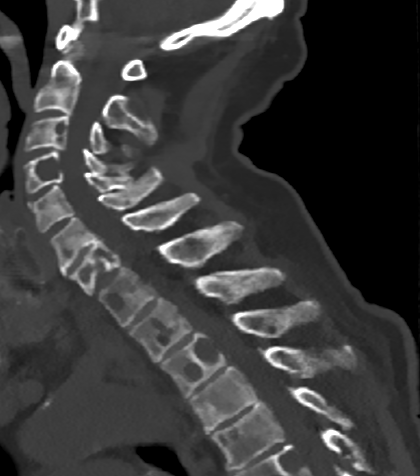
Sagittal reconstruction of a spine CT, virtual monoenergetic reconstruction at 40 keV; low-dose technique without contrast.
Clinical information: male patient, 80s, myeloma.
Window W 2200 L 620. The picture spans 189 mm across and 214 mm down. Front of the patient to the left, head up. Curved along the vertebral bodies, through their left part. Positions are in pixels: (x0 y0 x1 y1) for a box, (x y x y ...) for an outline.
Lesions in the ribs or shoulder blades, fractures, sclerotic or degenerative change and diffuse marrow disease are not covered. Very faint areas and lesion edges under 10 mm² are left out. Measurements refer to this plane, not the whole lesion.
Levels shown: C1 to T6.
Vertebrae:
C1: (56 25 146 79); C2: (34 59 157 142); C3: (25 116 130 154); C4: (25 150 128 192); C5: (29 169 131 231); C6: (51 169 161 274); C7: (69 193 198 294); T1: (99 223 238 325); T2: (130 268 282 361); T3: (162 302 317 396); T4: (190 346 353 432); T5: (212 387 350 470); T6: (235 430 371 475)
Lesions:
| Label | Size on this cut | Position |
|---|---|---|
| focal lytic lesion | 6 mm | (56 122 64 134) |
| focal lytic lesion | 11 mm | (36 158 59 180) |
| focal lytic lesion | 5 mm | (62 249 70 257) |
| focal lytic lesion | 8 mm | seen as 3 separate areas, of which the first was measured, (80 265 92 282), (95 249 112 260) and (96 261 104 270) |
| focal lytic lesion | 9 mm | (106 292 124 310) |
| focal lytic lesion | 14 mm | outline (152 318 156 318 167 328 172 330 170 340 165 345 156 338 160 331 152 325) |
| focal lytic lesion | 9 mm | (184 363 201 381) |
| focal lytic lesion | 13 mm | (195 338 217 361) |
| focal lytic lesion | 11 mm | (279 451 302 474) |